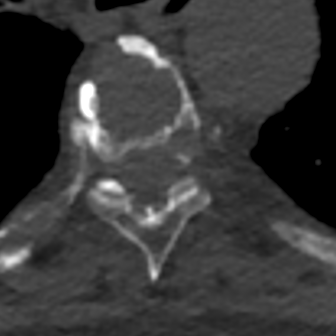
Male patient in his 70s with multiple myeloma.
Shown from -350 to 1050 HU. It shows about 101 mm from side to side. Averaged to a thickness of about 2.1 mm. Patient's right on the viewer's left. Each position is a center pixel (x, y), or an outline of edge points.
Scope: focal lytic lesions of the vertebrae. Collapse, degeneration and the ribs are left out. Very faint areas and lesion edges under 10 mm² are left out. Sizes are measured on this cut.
Axial CT slice, enlarged on the vertebra, conventional reconstruction; unenhanced low-dose dual-energy scan.
Region: thoracic spine.
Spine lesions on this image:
28 by 24 mm osteolytic lesion, outline (105, 58) (142, 58) (151, 70) (165, 71) (180, 93) (180, 107) (173, 121) (146, 135) (119, 141) (99, 116) (99, 65); about 40 HU inside. 10 by 8 mm osteolytic lesion, at center (183, 139); about 50 HU inside.
Summary: two osteolytic lesions. The largest measures 28 by 24 mm.